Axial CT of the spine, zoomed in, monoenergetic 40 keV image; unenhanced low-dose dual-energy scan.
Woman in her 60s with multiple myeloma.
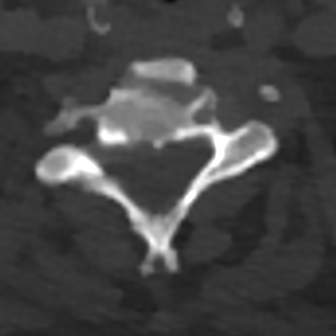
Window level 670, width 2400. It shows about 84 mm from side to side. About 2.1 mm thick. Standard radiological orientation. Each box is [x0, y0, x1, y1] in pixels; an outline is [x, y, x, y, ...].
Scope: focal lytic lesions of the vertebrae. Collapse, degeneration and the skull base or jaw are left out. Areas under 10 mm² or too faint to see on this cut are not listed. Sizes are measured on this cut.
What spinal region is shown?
The slice lies in the cervical spine.
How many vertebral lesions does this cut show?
One focal osteolytic lesion.
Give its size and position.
- 6 x 4 mm focal osteolytic lesion, at [193, 107, 215, 124].